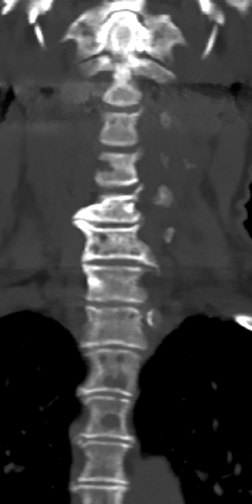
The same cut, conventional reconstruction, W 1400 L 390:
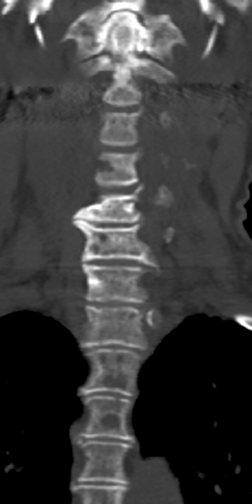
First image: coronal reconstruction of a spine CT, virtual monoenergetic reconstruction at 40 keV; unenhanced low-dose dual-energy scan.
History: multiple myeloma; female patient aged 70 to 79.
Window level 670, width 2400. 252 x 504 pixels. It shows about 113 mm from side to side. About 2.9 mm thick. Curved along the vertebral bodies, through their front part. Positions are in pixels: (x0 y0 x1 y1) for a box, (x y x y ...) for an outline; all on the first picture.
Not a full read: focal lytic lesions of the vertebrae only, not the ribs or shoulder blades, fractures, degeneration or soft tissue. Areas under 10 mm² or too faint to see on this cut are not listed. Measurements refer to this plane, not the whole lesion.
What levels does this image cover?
Vertebrae in view: C1 to T5.
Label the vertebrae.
C1: (66 11 181 56); C2: (89 20 173 105); C3: (100 112 168 145); C4: (96 153 138 185); C5: (74 188 170 222); C6: (74 219 173 264); C7: (83 264 145 303); T1: (81 306 146 348); T2: (80 349 139 395); T3: (81 396 131 439); T4: (78 442 129 483); T5: (76 485 125 503)
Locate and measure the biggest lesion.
Focal lytic lesion, 1.2 x 0.3 cm, at (90 469 115 476).
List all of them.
Focal lytic lesion, 0.6 x 0.4 cm, at (100 162 111 171).
Focal lytic lesion, 1.0 x 0.7 cm, at (104 374 125 388).
Focal lytic lesion, 0.9 x 0.6 cm, at (100 414 118 427).
Focal lytic lesion, 1.2 x 0.3 cm, at (90 469 115 476).